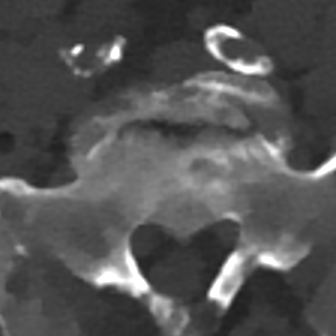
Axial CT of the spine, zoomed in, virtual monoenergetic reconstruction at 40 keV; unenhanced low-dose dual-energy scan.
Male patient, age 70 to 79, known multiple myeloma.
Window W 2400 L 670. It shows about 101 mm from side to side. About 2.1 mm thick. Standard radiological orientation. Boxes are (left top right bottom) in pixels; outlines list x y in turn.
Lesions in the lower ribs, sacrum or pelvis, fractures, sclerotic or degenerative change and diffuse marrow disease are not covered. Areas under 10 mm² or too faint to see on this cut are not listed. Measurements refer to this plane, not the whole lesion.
Region: lumbar spine.
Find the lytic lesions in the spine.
No lytic lesion was outlined on this cut.